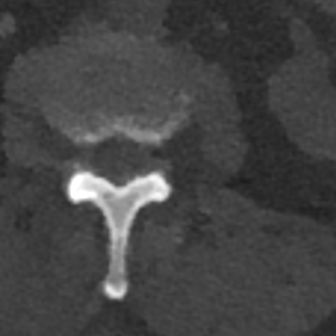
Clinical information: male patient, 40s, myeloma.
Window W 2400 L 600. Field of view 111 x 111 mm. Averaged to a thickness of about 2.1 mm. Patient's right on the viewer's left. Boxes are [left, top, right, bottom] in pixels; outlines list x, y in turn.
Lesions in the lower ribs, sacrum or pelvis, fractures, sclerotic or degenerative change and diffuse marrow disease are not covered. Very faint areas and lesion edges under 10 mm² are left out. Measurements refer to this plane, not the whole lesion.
Transverse CT image centered on the spine, virtual monoenergetic reconstruction at 40 keV; low-dose technique without contrast.
Lumbar spine.
This is L2.
Vertebra: [68, 124, 170, 298].
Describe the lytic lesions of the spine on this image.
No lytic lesion is recorded on this cut.